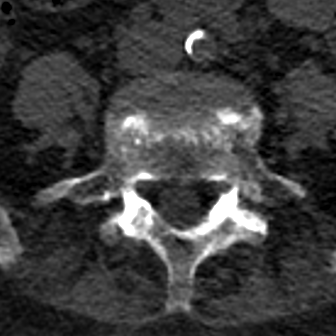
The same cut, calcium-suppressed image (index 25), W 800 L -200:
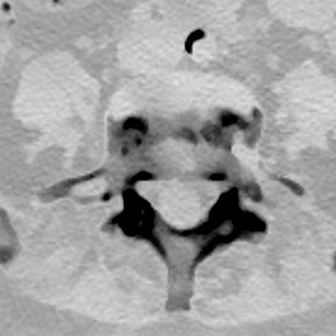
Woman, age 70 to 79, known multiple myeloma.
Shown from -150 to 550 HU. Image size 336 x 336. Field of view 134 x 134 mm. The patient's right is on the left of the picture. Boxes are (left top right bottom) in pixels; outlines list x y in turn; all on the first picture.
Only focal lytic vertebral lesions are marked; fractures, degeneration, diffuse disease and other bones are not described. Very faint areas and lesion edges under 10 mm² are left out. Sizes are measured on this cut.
Top picture: transverse CT image centered on the spine, conventional image; low-dose technique without contrast.
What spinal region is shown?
Region: lumbar spine.
This is L5.
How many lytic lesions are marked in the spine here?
One focal osteolytic lesion.
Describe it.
- 12 x 6 mm focal osteolytic lesion, in 2 parts (size of the first), outline (237 144 255 153 255 164 252 167 249 167 246 160 240 160 232 152 232 147) and outline (256 169 260 169 270 181 274 181 274 194 272 196 270 197 263 193 263 189 258 183).